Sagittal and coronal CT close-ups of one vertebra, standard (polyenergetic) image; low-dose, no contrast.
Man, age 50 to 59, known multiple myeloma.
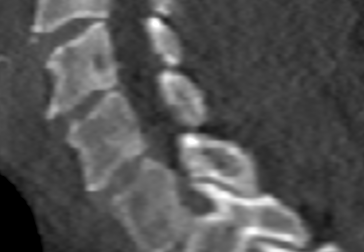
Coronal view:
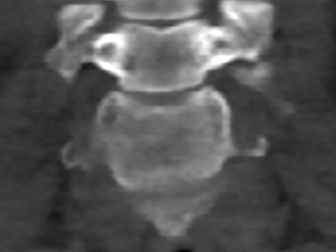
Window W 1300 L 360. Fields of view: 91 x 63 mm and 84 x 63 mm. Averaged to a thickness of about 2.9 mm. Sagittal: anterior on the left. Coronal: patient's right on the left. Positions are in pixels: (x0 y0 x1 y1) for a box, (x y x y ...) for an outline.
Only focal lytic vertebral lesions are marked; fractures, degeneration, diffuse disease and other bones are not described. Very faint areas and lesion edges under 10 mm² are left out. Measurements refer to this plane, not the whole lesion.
Region: cervical and thoracic spine.
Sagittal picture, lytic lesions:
No lytic lesion was outlined on this cut.
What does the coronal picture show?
No lytic lesion was outlined on this cut.